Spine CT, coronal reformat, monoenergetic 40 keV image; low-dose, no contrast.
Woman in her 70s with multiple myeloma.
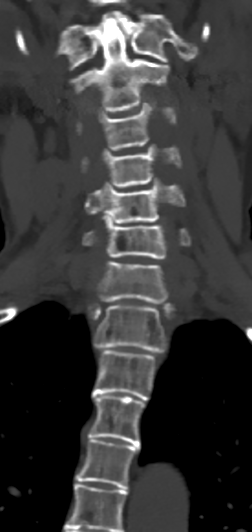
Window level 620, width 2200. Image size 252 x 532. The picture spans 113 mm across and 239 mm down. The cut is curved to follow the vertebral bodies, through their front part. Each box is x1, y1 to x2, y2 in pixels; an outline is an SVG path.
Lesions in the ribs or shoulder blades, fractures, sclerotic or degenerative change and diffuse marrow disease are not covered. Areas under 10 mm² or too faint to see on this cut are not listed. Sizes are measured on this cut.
Levels shown: C1 to T5.
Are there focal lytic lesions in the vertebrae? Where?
| Label | Size on this cut | Position |
|---|---|---|
| focal osteolytic lesion | 5 mm | x1=80 y1=37 x2=90 y2=45 |
| focal osteolytic lesion | 6 mm | x1=113 y1=76 x2=125 y2=87 |
| focal osteolytic lesion | 4 mm | x1=130 y1=206 x2=138 y2=215 |
| focal osteolytic lesion | 9 mm | x1=115 y1=232 x2=128 y2=250 |
| focal osteolytic lesion | 5 mm | x1=106 y1=326 x2=112 y2=335 |
| focal osteolytic lesion | 14 mm | x1=147 y1=316 x2=161 y2=345 |
| focal osteolytic lesion | 6 mm | seen as 2 separate areas, of which the first was measured, x1=115 y1=358 x2=126 y2=366 and x1=129 y1=359 x2=138 y2=371 |
| focal osteolytic lesion | 6 mm | x1=108 y1=415 x2=113 y2=428 |
| focal osteolytic lesion | 6 mm | x1=80 y1=511 x2=92 y2=521 |